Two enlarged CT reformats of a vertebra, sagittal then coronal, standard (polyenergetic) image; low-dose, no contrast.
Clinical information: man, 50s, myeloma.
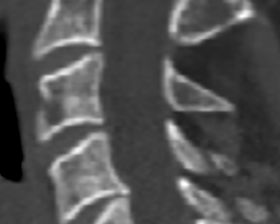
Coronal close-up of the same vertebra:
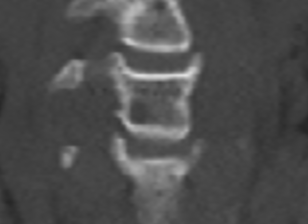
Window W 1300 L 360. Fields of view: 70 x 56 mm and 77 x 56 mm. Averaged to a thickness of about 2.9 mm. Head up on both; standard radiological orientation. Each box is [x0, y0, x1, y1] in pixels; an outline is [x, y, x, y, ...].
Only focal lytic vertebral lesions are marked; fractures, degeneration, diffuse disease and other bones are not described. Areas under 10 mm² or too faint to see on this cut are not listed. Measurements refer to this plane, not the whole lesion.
Cervical spine.
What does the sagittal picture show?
Focal lytic lesion, 6 x 4 mm, at [44, 102, 59, 124].
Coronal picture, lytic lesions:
Focal lytic lesion, 8 x 5 mm, at [130, 101, 156, 123].
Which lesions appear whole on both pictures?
Sagittal [44, 102, 59, 124] matches coronal [130, 101, 156, 123]; AP 4 mm, transverse 7 mm, craniocaudal 6 mm.